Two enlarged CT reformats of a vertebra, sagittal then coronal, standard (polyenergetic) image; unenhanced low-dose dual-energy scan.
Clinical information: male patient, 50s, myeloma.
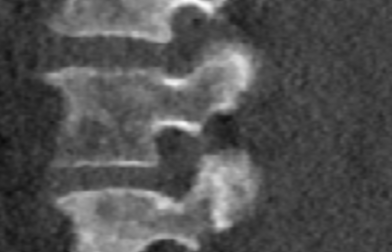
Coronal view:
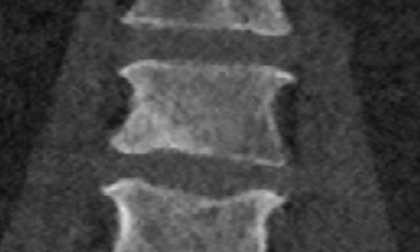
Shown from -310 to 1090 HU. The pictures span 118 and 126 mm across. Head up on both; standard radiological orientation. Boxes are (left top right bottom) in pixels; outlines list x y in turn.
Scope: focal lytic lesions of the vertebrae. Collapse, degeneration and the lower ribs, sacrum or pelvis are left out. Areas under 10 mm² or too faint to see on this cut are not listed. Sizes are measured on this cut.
The pictures show the lumbar spine.
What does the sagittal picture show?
[{"label": "focal lytic lesion", "size": "13 x 8 mm", "location": "outline (85 119 98 120 107 129 98 140 98 151 94 156 81 156 69 152 86 145 86 140 79 137 80 124)"}]
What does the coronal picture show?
[{"label": "focal lytic lesion", "size": "7 x 5 mm", "location": "(246 119 267 136)"}]
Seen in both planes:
The lesion at (69 119 107 156) (sagittal) is the one at (246 119 267 136) (coronal): 12 mm front to back, 6 mm side to side, 11 mm tall.